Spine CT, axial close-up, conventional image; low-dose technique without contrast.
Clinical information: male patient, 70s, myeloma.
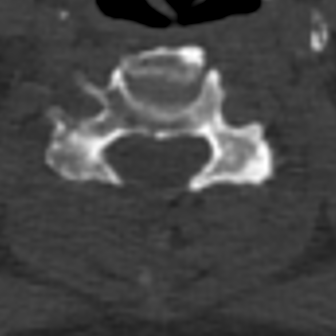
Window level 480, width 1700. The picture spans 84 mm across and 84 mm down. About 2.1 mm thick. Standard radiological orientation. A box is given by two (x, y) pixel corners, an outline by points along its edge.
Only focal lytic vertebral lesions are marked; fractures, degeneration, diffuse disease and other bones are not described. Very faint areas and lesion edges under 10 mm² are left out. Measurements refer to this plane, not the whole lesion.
Cervical spine.
The vertebra's cross-section is at (46, 68)-(274, 190).
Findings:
6 mm lytic lesion, at (108, 90)-(126, 112).
In all, one lytic lesion on this image.